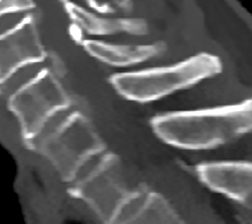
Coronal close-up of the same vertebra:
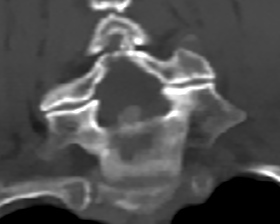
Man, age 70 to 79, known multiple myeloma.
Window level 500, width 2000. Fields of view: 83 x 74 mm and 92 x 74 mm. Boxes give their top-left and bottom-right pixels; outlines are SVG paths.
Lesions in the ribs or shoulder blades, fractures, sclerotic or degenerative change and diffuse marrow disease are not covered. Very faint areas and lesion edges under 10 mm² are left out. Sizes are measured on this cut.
Sagittal and coronal CT close-ups of one vertebra, 40 keV virtual monoenergetic image; low-dose technique without contrast.
Cervical and thoracic spine.
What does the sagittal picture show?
Focal osteolytic lesion, 7 mm, at x1=19 y1=29 x2=34 y2=50. Focal osteolytic lesion, 8 mm, at x1=41 y1=80 x2=57 y2=101. Focal osteolytic lesion, 10 mm, at x1=64 y1=124 x2=92 y2=150.
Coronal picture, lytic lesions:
12 mm focal osteolytic lesion, at x1=121 y1=134 x2=151 y2=159.
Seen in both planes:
Sagittal x1=64 y1=124 x2=92 y2=150 matches coronal x1=121 y1=134 x2=151 y2=159.